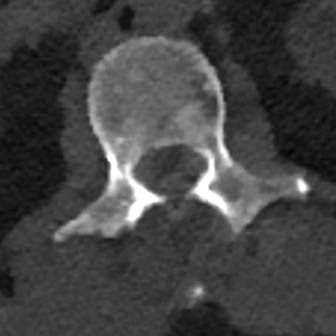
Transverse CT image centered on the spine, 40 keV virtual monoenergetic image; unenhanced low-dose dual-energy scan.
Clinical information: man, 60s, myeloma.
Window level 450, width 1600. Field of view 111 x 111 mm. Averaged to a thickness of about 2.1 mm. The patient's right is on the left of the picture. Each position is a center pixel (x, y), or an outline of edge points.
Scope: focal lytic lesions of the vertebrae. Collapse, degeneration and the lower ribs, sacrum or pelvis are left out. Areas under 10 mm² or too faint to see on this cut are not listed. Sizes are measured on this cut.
The slice lies in the lumbar spine.
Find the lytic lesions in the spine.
Lytic lesion, 14 by 6 mm, outline (202, 77) (204, 77) (202, 82) (204, 91) (216, 97) (216, 115) (214, 116) (209, 115) (204, 107) (204, 101) (197, 97) (197, 90) (191, 85) (191, 82).